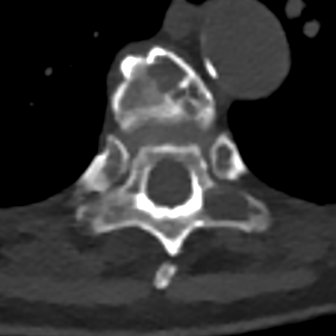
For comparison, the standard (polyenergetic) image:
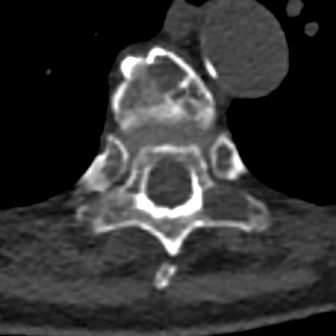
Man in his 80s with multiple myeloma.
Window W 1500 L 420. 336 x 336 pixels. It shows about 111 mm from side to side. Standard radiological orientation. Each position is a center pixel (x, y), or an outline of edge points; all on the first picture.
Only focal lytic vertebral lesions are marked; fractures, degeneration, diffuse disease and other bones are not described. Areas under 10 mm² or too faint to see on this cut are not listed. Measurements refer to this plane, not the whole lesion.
Top picture: spine CT, axial close-up, 40 keV virtual monoenergetic image; low-dose, no contrast.
The slice lies in the thoracic spine.
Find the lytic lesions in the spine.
[{"label": "lytic lesion", "size": "12 x 10 mm", "location": "center (165, 74)"},
{"label": "lytic lesion", "size": "16 x 9 mm", "location": "center (228, 207)"}]